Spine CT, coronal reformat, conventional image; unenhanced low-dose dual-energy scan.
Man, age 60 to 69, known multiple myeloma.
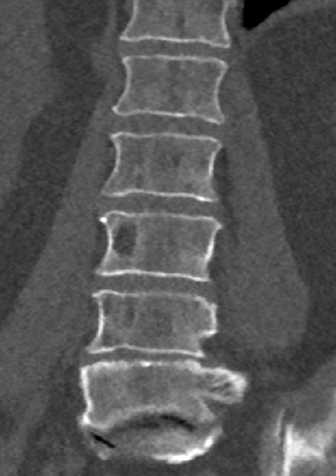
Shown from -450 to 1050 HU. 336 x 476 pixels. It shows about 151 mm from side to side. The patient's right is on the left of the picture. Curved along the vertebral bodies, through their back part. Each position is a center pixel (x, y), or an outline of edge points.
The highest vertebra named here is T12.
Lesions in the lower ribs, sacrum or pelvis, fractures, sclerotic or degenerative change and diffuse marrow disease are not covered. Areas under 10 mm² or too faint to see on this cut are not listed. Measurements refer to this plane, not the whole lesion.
The image shows T12 to L5.
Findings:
| Label | Size on this cut | Position |
|---|---|---|
| focal osteolytic lesion | 6 mm | center (139, 181) |
| focal osteolytic lesion | 7 mm | center (177, 160) |
| focal osteolytic lesion | 13 mm | center (124, 241) |
| focal osteolytic lesion | 5 mm | center (107, 339) |
| focal osteolytic lesion | 7 mm | center (107, 305) |